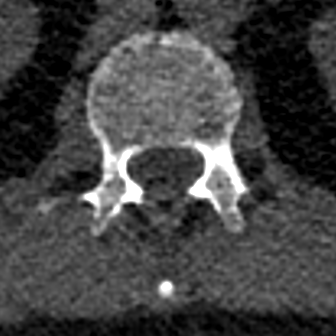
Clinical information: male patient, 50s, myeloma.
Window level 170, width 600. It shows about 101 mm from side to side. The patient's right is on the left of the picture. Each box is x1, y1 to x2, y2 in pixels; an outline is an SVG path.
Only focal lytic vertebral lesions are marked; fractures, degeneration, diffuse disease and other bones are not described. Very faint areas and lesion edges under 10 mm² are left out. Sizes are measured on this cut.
Spine CT, axial close-up, conventional image; low-dose technique without contrast.
Lumbar spine.
This is L1.
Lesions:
No focal lytic lesion is marked on this image.